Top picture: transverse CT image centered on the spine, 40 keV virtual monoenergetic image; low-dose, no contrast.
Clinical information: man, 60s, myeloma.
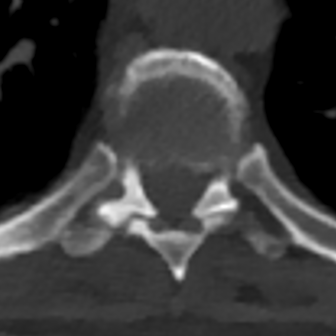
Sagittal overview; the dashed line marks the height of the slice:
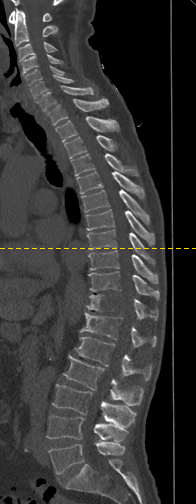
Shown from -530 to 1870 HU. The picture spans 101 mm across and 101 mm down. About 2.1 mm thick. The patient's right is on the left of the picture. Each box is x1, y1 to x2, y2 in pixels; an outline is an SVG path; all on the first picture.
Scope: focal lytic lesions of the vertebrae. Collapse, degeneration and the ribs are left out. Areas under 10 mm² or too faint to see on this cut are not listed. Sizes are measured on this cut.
Levels in the slice: T8 and T9.
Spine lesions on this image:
No lytic lesion was outlined on this cut.